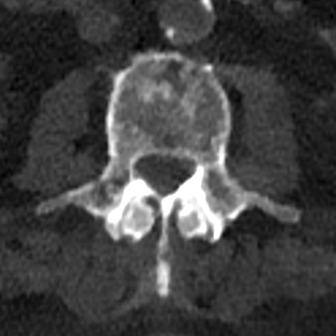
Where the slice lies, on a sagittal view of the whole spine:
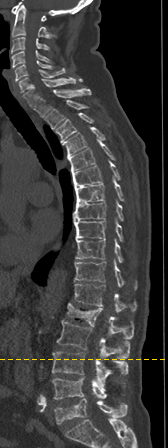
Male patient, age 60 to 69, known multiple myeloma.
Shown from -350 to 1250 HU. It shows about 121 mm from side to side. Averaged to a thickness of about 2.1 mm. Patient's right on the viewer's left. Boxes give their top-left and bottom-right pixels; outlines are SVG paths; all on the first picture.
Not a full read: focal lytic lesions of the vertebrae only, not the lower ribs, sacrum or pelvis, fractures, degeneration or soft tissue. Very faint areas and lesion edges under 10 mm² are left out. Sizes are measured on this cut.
Top picture: axial CT of the spine, zoomed in, 40 keV virtual monoenergetic image; non-contrast, dual-layer spectral CT.
Levels in the slice: L2 and L3.
Vertebra: x1=38 y1=53 x2=300 y2=239.
Recorded lesions:
Lytic lesion, 2.8 x 1.5 cm, in 4 parts (size of the first), outline M133 87L137 99L142 100L146 108L153 105L155 114L158 102L169 105L170 135L180 133L179 144L173 147L164 145L159 147L152 143L154 138L152 133L141 130L129 118L119 120L124 108V91L125 89L130 91Z, outline M201 72L210 73V85L213 91L218 94L224 111V115L218 123V135L212 136L210 139L209 162L206 159L209 153L203 148L206 142V128L204 126L201 130L195 129V111L200 100Z, outline M172 61L180 64L177 89L166 79L158 81L154 77L166 64Z and x1=141 y1=64 x2=148 y2=75.
In all, one lytic lesion on this image.